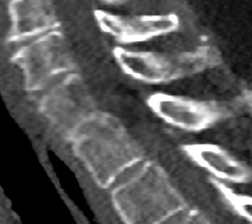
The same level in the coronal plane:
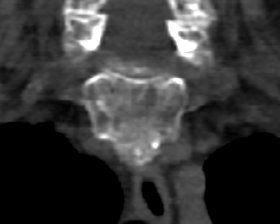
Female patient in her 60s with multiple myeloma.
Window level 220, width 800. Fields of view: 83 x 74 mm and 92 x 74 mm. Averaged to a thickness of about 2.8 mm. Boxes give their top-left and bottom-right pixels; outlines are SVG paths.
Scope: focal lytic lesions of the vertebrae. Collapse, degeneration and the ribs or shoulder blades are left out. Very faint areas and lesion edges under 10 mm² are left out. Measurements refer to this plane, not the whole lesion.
Two enlarged CT reformats of a vertebra, sagittal then coronal, conventional image; low-dose, no contrast.
The pictures show the cervical and thoracic spine.
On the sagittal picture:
0.6 x 0.3 cm lytic lesion, at x1=32 y1=54 x2=42 y2=72. 0.7 x 0.5 cm lytic lesion, at x1=69 y1=83 x2=85 y2=103.
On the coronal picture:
0.4 x 0.3 cm lytic lesion, at x1=97 y1=113 x2=107 y2=123. Lytic lesion, 0.7 x 0.4 cm, at x1=144 y1=88 x2=156 y2=108. 0.6 x 0.4 cm lytic lesion, at x1=160 y1=108 x2=176 y2=123.
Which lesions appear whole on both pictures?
The lesion at x1=69 y1=83 x2=85 y2=103 (sagittal) is the one at x1=144 y1=88 x2=156 y2=108 (coronal): 5 mm front to back, 4 mm side to side, 7 mm tall.